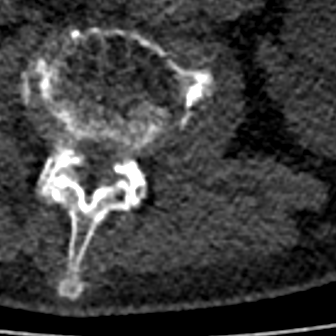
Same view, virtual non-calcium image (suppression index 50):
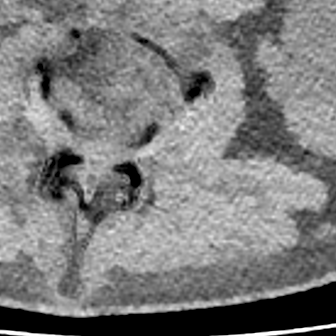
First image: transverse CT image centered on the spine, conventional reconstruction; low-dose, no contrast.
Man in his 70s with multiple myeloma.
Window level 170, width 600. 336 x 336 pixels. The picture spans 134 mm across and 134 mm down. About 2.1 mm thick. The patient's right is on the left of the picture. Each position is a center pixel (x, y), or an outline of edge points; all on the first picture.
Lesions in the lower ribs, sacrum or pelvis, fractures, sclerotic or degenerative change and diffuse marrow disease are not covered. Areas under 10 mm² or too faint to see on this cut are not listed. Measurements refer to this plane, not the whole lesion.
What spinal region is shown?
Region: lumbar spine.
The slice cuts parts of L2 and L3.
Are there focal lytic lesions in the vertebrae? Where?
30 x 25 mm osteolytic lesion, in 3 parts (size of the first), outline (133, 43) (156, 55) (171, 73) (169, 83) (173, 90) (170, 93) (170, 105) (158, 102) (164, 97) (163, 93) (148, 90) (127, 95) (116, 105) (102, 103) (101, 88) (106, 75) (112, 69) (130, 72) (142, 61) (133, 53), center (116, 49) and center (89, 69).